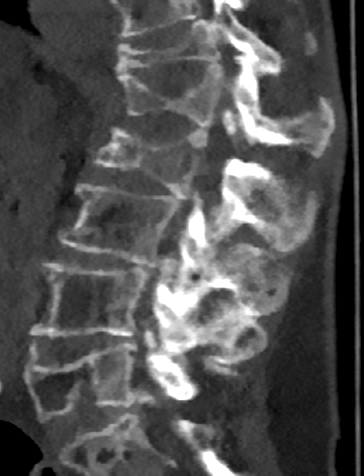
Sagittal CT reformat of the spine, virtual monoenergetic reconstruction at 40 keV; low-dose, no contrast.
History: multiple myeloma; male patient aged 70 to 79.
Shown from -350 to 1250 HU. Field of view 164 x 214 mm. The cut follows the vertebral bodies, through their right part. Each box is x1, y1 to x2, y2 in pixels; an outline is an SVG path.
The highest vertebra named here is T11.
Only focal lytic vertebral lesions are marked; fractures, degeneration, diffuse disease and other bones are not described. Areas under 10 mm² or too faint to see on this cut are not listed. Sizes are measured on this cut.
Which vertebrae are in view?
The image shows T11 to L5.
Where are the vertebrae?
T11: x1=109 y1=0 x2=247 y2=36; T12: x1=118 y1=0 x2=314 y2=74; L1: x1=119 y1=56 x2=334 y2=154; L2: x1=96 y1=112 x2=314 y2=249; L3: x1=59 y1=185 x2=286 y2=314; L4: x1=31 y1=260 x2=267 y2=364; L5: x1=25 y1=333 x2=195 y2=420
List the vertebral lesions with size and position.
Focal osteolytic lesion, partly visible, at x1=131 y1=0 x2=147 y2=18.
Focal osteolytic lesion, 9 by 4 mm, at x1=179 y1=45 x2=197 y2=54.
Focal osteolytic lesion, 6 by 3 mm, at x1=126 y1=145 x2=134 y2=155.
Focal osteolytic lesion, 26 by 19 mm, outline M112 204L116 207L123 204L127 214H136L143 217L124 221L121 224L131 228L130 233L134 234L131 239L132 242L126 246H105L92 242L101 238L102 233L98 227L88 225V218L99 216Z.
Focal osteolytic lesion, 26 by 15 mm, seen as 2 separate areas, of which the first was measured, outline M86 276L93 285L89 317L84 326H75L73 323L71 326L61 327L57 318L62 289L66 280L72 277L82 279Z and x1=96 y1=281 x2=108 y2=324.
Focal osteolytic lesion, 26 by 17 mm, outline M82 368L87 370L89 379L85 380L78 376L74 380L69 391L64 396L65 405L62 408L45 409L35 391L37 381L42 380L51 373H67Z.